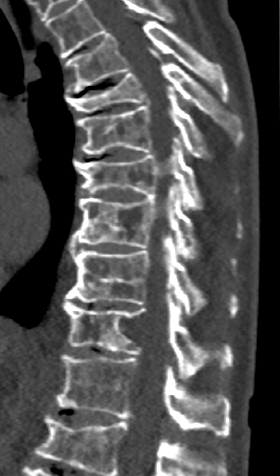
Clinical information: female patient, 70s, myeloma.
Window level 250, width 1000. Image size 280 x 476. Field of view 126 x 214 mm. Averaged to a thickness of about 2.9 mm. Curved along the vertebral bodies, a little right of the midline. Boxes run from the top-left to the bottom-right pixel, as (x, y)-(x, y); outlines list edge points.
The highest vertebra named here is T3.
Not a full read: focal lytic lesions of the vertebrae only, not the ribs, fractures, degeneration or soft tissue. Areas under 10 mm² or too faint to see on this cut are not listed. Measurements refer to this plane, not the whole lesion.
Spine CT, sagittal reformat, conventional reconstruction; non-contrast, dual-layer spectral CT.
The image shows T3 to L2.
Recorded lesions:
Lytic lesion, partly visible, at (35, 0)-(48, 11).
Lytic lesion, 15 mm, outline (69, 15) (72, 15) (76, 19) (76, 23) (80, 27) (80, 36) (70, 36) (71, 45) (66, 47) (63, 35) (57, 29) (54, 29) (51, 23) (53, 22) (58, 25) (59, 20) (64, 21).
Lytic lesion, 8 mm, at (89, 57)-(100, 73).
Lytic lesion, 5 mm, at (116, 123)-(124, 134).
Lytic lesion, 12 mm, at (129, 170)-(152, 184).
Lytic lesion, 7 mm, at (88, 203)-(98, 217).
Lytic lesion, 17 mm, at (118, 207)-(141, 240).
Lytic lesion, 12 mm, seen as 2 separate areas, of which the first was measured, (86, 259)-(108, 280) and outline (124, 267) (130, 267) (128, 270) (130, 277) (126, 281) (132, 288) (132, 295) (130, 296) (112, 293) (112, 286) (114, 283) (121, 284) (125, 281) (125, 276) (122, 272).
Lytic lesion, 15 mm, at (80, 315)-(110, 340).
Lytic lesion, 7 mm, at (103, 370)-(116, 383).
Lytic lesion, 4 mm, at (103, 391)-(110, 398).
Lytic lesion, 8 mm, at (55, 440)-(72, 455).